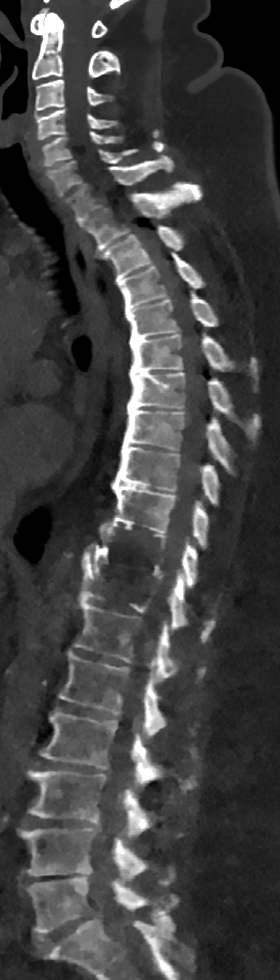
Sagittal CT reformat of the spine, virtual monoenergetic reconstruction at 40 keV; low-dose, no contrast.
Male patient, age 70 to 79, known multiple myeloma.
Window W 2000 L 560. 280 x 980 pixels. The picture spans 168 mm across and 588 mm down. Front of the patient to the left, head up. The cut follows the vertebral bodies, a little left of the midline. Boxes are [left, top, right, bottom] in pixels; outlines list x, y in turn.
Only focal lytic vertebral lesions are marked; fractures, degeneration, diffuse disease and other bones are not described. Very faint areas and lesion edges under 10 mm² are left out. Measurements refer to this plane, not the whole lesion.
Vertebrae in view: C1 to L5.
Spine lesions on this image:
4.7 x 3.2 cm osteolytic lesion, outline [119, 531, 152, 535, 160, 540, 157, 554, 151, 559, 153, 570, 145, 577, 148, 582, 144, 591, 148, 592, 148, 596, 141, 605, 122, 600, 125, 595, 123, 592, 115, 593, 115, 579, 109, 582, 101, 575, 101, 569, 109, 563, 109, 543].
1.3 x 1.0 cm osteolytic lesion, at [99, 632, 118, 648].
0.7 x 0.5 cm osteolytic lesion, at [38, 839, 46, 850].